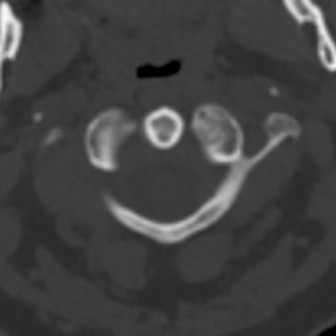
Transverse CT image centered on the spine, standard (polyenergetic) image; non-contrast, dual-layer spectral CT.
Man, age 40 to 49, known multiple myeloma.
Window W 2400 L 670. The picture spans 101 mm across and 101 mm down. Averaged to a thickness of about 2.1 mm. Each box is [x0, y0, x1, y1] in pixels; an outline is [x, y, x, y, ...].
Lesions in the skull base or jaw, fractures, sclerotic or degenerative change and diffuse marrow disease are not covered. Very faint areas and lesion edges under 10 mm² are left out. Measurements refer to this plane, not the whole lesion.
The slice cuts parts of C1 and C2.
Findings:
No lytic lesion was outlined on this cut.